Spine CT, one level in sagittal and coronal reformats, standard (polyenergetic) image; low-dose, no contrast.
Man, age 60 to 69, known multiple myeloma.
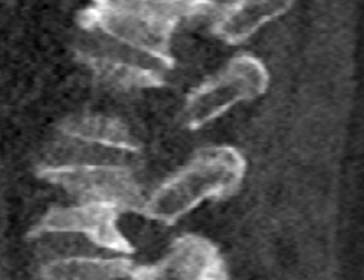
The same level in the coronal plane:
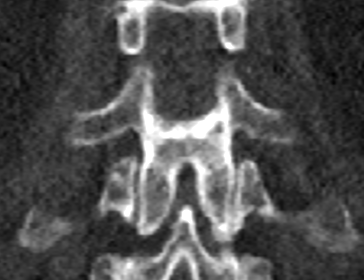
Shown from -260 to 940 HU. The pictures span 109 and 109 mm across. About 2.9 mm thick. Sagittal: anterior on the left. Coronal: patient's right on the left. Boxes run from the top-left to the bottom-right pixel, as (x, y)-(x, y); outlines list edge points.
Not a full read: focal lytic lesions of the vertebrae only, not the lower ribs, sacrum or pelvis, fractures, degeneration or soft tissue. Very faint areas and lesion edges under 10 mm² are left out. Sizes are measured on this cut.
Region: lumbar spine.
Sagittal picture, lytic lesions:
Osteolytic lesion, 12 mm, outline (223, 88) (234, 92) (231, 98) (200, 113) (201, 105).
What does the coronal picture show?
10 mm osteolytic lesion, outline (114, 113) (121, 114) (125, 119) (99, 133) (95, 129) (98, 120).
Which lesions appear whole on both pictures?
The lesion at (200, 88)-(234, 113) (sagittal) is the one at (95, 113)-(125, 133) (coronal): 10 mm front to back, 9 mm side to side, 8 mm tall.